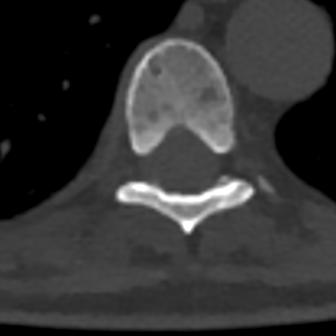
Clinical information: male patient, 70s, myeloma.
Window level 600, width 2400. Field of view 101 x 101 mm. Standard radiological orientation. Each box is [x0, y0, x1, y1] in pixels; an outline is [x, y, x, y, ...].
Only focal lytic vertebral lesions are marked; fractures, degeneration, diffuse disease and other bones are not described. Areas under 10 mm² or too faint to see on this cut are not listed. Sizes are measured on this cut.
Axial CT slice, enlarged on the vertebra, 40 keV virtual monoenergetic image; unenhanced low-dose dual-energy scan.
The slice lies in the thoracic spine.
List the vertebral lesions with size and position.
Focal osteolytic lesion, 5 mm, at [201, 88, 216, 100].